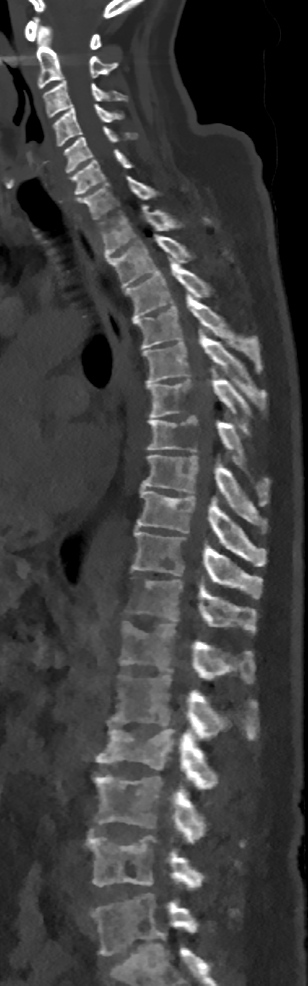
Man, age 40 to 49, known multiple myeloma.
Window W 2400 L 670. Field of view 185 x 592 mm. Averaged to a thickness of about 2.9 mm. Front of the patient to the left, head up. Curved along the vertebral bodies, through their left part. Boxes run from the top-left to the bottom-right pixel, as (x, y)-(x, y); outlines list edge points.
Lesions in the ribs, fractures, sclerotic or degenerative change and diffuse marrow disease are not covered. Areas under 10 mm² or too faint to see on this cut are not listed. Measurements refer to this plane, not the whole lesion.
Sagittal CT reformat of the spine, 40 keV virtual monoenergetic image; low-dose technique without contrast.
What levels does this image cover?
Vertebrae in view: C1 to L5.
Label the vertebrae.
C1: (26, 19)-(99, 49); C2: (36, 30)-(117, 87); C3: (42, 81)-(127, 116); C4: (53, 104)-(123, 145); C5: (65, 127)-(137, 172); C6: (71, 149)-(130, 194); C7: (76, 176)-(153, 219); T1: (99, 205)-(207, 255); T2: (107, 235)-(187, 286); T3: (125, 262)-(209, 319); T4: (135, 295)-(261, 372); T5: (143, 330)-(264, 408); T6: (148, 369)-(249, 433); T7: (148, 416)-(269, 505); T8: (141, 455)-(265, 530); T9: (136, 492)-(265, 565); T10: (132, 531)-(261, 598); T11: (127, 577)-(256, 633); T12: (120, 622)-(254, 683); L1: (112, 675)-(257, 739); L2: (96, 730)-(215, 787); L3: (94, 777)-(204, 842); L4: (87, 830)-(200, 889); L5: (92, 894)-(195, 954)
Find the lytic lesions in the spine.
Focal lytic lesion, 7 x 4 mm, at (42, 56)-(49, 66).
Focal lytic lesion, 6 x 3 mm, at (44, 71)-(49, 80).
Focal lytic lesion, 7 x 5 mm, at (123, 261)-(133, 269).
Focal lytic lesion, 5 x 4 mm, at (154, 324)-(160, 331).
Focal lytic lesion, 8 x 6 mm, at (165, 353)-(174, 365).
Focal lytic lesion, 17 x 9 mm, seen as 2 separate areas, of which the first was measured, (179, 388)-(195, 411) and (164, 390)-(174, 408).
Focal lytic lesion, 18 x 13 mm, at (173, 425)-(197, 447).
Focal lytic lesion, 6 x 3 mm, at (182, 465)-(187, 473).
Focal lytic lesion, 10 x 7 mm, at (160, 557)-(174, 569).
Focal lytic lesion, 12 x 5 mm, at (178, 541)-(187, 559).
Focal lytic lesion, 11 x 9 mm, at (130, 579)-(144, 593).
Focal lytic lesion, 6 x 4 mm, at (130, 601)-(137, 609).
Focal lytic lesion, 20 x 16 mm, outline (127, 785) (132, 785) (136, 787) (134, 790) (134, 795) (136, 797) (128, 800) (131, 802) (128, 808) (129, 812) (122, 815) (117, 810) (114, 809) (114, 803) (112, 799) (108, 797) (107, 794) (112, 792) (116, 792) (117, 794) (123, 794) (123, 790) (127, 787).
Focal lytic lesion, 12 x 8 mm, seen as 2 separate areas, of which the first was measured, (124, 858)-(137, 877) and (106, 863)-(117, 875).
Focal lytic lesion, 9 x 4 mm, at (146, 840)-(156, 852).
Focal lytic lesion, 11 x 7 mm, at (102, 910)-(117, 924).
Focal lytic lesion, 19 x 8 mm, at (138, 900)-(150, 931).